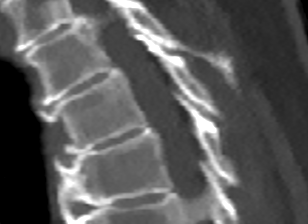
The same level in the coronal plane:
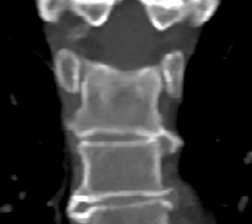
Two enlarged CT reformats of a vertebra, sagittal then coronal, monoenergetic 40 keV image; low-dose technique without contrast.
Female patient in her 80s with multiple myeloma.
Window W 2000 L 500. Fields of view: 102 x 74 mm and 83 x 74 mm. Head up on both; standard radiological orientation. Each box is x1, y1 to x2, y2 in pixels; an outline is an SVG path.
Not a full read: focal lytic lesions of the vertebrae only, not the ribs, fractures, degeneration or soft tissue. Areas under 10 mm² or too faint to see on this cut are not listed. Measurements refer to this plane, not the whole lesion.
Region: thoracic spine.
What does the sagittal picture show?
Partly shown osteolytic lesion, outline M29 0H43L35 9L44 22L41 28L27 30L24 24L25 8Z.
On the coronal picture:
No focal lytic lesion is marked on this image.